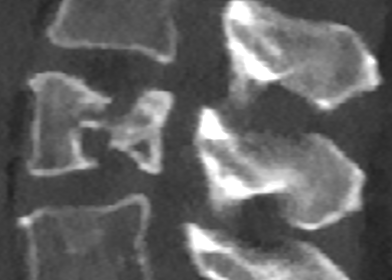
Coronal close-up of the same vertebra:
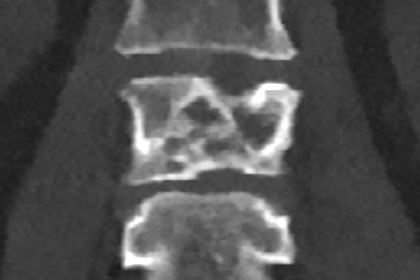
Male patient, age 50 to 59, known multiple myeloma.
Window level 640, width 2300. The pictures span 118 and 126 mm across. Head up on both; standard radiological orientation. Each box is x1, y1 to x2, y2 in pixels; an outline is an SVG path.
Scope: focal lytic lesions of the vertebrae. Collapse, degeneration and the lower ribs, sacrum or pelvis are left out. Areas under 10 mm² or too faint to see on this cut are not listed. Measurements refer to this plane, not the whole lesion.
Spine CT, one level in sagittal and coronal reformats, virtual monoenergetic reconstruction at 40 keV; unenhanced low-dose dual-energy scan.
The pictures show the lumbar spine.
Centered on L3. Neighbors in view: L2 and L4.
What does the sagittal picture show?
1.7 x 1.0 cm focal osteolytic lesion, in 2 parts (size of the first), x1=82 y1=129 x2=130 y2=164 and outline M117 95L133 100L129 112L122 120L112 122L88 114L91 111H103Z. 0.4 x 0.4 cm focal osteolytic lesion, at x1=135 y1=141 x2=147 y2=153. Partly shown focal osteolytic lesion, outline M120 231L130 235V245L136 250L133 260L139 266L143 279H118L115 275V272L124 267V252L111 244L114 235Z.
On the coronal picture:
Focal osteolytic lesion, partly shown, at x1=145 y1=0 x2=179 y2=9. Focal osteolytic lesion, 1.4 x 0.9 cm, in 3 parts (size of the first), outline M234 108L254 115L262 114L264 117L261 124L273 127V132L259 147L253 139L245 137V133L236 124L232 115Z, x1=184 y1=99 x2=218 y2=125 and x1=165 y1=138 x2=179 y2=153. 0.8 x 0.4 cm focal osteolytic lesion, at x1=204 y1=138 x2=231 y2=155. Focal osteolytic lesion, partly shown, at x1=201 y1=260 x2=224 y2=279.
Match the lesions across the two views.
Sagittal x1=135 y1=141 x2=147 y2=153 matches coronal x1=204 y1=138 x2=231 y2=155; AP 4 mm, transverse 8 mm, craniocaudal 5 mm.